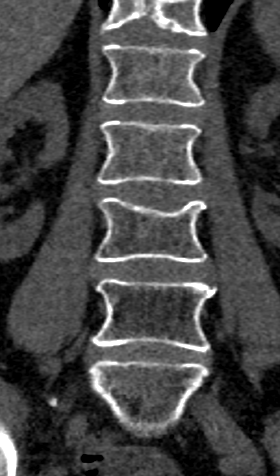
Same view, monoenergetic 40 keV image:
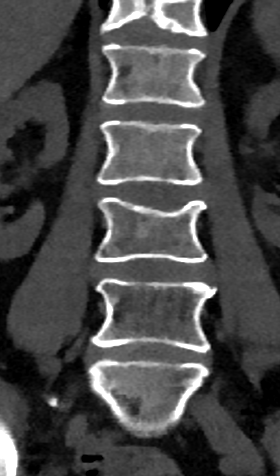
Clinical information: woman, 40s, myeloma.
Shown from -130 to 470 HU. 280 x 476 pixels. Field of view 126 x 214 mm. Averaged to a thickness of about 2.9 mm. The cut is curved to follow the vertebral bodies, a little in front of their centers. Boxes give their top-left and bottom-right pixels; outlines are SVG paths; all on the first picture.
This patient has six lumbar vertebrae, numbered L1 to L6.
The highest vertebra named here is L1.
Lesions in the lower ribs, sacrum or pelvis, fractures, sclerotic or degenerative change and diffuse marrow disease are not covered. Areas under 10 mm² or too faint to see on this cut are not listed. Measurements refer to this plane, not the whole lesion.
Top picture: coronal reconstruction of a spine CT, conventional reconstruction; unenhanced low-dose dual-energy scan.
The image shows L1 to L6.
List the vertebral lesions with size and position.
Osteolytic lesion, 10 x 6 mm, seen as 2 separate areas, of which the first was measured, x1=117 y1=63 x2=132 y2=81 and x1=118 y1=84 x2=132 y2=92. Osteolytic lesion, 12 x 5 mm, at x1=113 y1=300 x2=126 y2=325. 5 x 4 mm osteolytic lesion, at x1=130 y1=404 x2=138 y2=413.
Summary: three osteolytic lesions. Largest: 12 x 5 mm.